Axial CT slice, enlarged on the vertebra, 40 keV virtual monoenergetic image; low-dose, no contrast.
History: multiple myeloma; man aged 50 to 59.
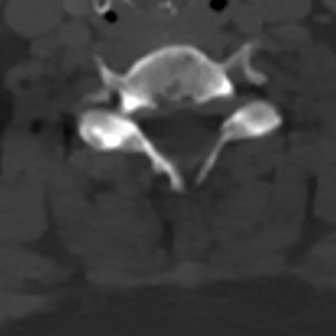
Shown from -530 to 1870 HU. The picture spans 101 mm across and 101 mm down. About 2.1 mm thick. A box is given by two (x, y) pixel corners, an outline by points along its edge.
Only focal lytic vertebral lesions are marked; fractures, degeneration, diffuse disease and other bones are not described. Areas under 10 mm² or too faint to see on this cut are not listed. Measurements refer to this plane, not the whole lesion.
The slice lies in the cervical spine.
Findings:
| Label | Size on this cut | Position |
|---|---|---|
| osteolytic lesion | 6 mm | (164, 80)-(180, 96) |